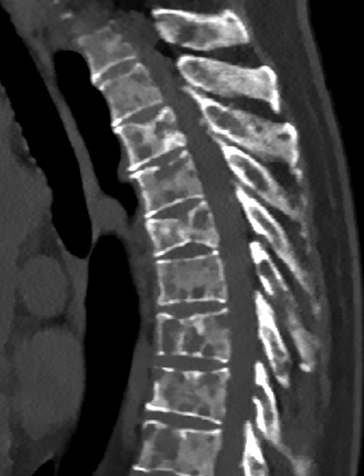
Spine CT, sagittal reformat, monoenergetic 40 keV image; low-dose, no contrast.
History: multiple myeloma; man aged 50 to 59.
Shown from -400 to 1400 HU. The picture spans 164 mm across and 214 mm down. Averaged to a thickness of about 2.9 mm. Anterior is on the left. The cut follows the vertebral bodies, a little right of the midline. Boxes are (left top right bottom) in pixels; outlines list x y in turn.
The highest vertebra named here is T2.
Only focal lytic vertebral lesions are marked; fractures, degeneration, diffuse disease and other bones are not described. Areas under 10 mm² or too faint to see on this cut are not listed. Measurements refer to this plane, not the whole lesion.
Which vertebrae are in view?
Vertebrae in view: T2 to T10.
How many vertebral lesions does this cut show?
13 focal lytic lesions.
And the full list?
Partly shown focal lytic lesion, in 2 parts, outline (19 0 52 0 53 4 59 0 112 0 114 7 108 13 116 16 108 22 125 32 115 32 103 25 87 33 83 30 85 22 74 21 70 28 75 36 70 42 83 52 68 50 66 46 50 39 49 31 38 25 31 18 32 15 17 4) and (121 35 131 42).
14 mm focal lytic lesion, in 2 parts (size of the first), (126 132 151 158) and (154 123 170 138).
16 mm focal lytic lesion, at (156 159 187 178).
8 mm focal lytic lesion, at (165 191 182 201).
9 mm focal lytic lesion, at (193 211 207 229).
10 mm focal lytic lesion, in 2 parts (size of the first), (164 274 175 294) and (179 290 185 299).
6 mm focal lytic lesion, at (193 287 205 297).
16 mm focal lytic lesion, in 2 parts (size of the first), (184 327 214 356) and (161 319 181 352).
8 mm focal lytic lesion, at (215 316 229 327).
9 mm focal lytic lesion, in 6 parts (size of the first), (200 375 218 382), (165 387 175 402), (198 405 209 414), (178 404 193 409), (190 389 199 402) and (173 372 183 382).
5 mm focal lytic lesion, at (256 389 263 397).
6 mm focal lytic lesion, at (145 425 155 435).
19 mm focal lytic lesion, at (150 429 180 467).